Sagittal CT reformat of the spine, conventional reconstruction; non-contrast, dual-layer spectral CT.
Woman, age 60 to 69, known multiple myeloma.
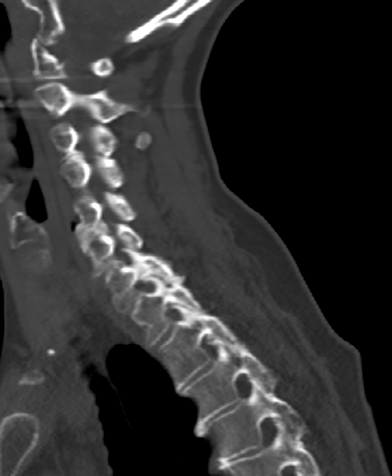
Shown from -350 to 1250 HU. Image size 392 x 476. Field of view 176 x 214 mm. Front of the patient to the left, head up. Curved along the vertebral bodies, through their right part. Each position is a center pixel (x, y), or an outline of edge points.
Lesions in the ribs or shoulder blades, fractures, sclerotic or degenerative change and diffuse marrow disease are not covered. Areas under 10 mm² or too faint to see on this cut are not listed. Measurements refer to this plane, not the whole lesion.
Vertebrae in view: C1 to T5.
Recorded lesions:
Focal lytic lesion, 5 by 4 mm, at center (96, 245). 10 by 7 mm focal lytic lesion, at center (188, 336).
In all, two focal lytic lesions on this image. The largest measures 10 by 7 mm.